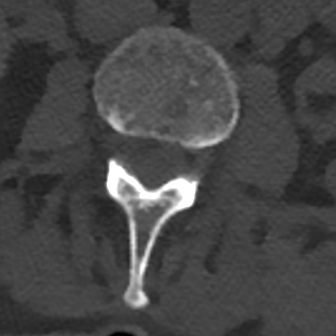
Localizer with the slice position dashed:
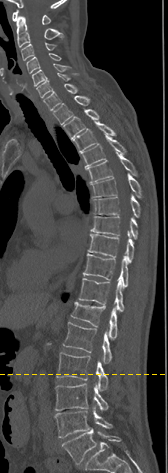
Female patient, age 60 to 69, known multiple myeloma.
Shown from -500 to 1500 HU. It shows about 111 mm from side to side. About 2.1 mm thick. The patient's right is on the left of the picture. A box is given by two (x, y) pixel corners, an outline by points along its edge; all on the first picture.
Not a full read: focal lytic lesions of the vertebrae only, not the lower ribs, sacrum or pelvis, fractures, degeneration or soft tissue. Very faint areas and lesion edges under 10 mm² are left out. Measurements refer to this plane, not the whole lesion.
Top picture: spine CT, axial close-up, virtual monoenergetic reconstruction at 40 keV; low-dose, no contrast.
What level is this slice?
Level: L2.
L2 lies at (95, 28)-(239, 306).
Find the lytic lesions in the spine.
- 0.6 x 0.2 cm osteolytic lesion, at (140, 229)-(146, 247).
- 0.5 x 0.4 cm osteolytic lesion, at (220, 109)-(233, 122).